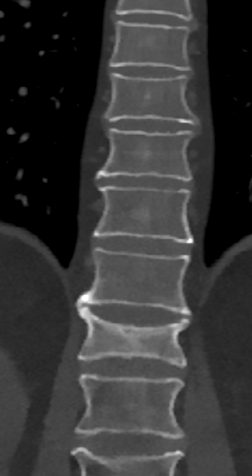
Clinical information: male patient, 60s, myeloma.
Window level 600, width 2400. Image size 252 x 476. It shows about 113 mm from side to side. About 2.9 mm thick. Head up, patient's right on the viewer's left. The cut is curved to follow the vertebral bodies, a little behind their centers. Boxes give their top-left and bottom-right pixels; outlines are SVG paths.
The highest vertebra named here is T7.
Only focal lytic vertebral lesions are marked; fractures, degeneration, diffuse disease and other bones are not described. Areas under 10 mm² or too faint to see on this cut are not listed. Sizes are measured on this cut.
Coronal reconstruction of a spine CT, monoenergetic 40 keV image; low-dose, no contrast.
Vertebrae in view: T7 to L3.
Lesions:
Focal lytic lesion, 9 x 5 mm, at x1=92 y1=387 x2=105 y2=405. Partly shown focal lytic lesion, at x1=86 y1=466 x2=112 y2=475.
Summary: two focal lytic lesions.